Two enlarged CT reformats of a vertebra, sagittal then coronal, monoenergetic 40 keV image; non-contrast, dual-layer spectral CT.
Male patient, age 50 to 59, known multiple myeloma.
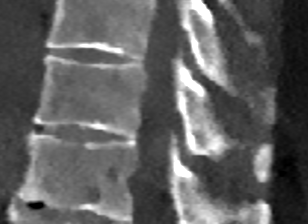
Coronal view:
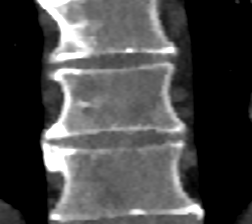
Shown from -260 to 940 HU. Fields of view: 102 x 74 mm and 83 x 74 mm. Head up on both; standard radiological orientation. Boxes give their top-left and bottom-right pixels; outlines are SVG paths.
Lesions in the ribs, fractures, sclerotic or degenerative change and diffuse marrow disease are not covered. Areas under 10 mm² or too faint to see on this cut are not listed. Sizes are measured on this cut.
Region: thoracic spine.
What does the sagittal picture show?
No lytic lesion was outlined on this cut.
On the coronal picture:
No lytic lesion was outlined on this cut.